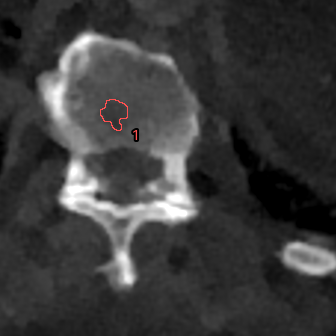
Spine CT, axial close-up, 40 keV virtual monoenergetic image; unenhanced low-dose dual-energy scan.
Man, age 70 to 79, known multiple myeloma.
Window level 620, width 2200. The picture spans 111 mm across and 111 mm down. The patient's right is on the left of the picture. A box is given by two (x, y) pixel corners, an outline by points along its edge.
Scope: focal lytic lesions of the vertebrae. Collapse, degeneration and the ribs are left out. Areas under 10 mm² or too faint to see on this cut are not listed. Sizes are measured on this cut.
Thoracic spine.
The slice cuts parts of T11 and T12.
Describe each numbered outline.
1. 1.0 x 0.8 cm focal lytic lesion, at (101, 100)-(126, 129).